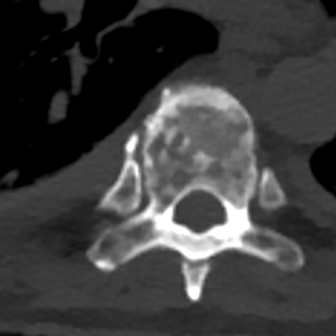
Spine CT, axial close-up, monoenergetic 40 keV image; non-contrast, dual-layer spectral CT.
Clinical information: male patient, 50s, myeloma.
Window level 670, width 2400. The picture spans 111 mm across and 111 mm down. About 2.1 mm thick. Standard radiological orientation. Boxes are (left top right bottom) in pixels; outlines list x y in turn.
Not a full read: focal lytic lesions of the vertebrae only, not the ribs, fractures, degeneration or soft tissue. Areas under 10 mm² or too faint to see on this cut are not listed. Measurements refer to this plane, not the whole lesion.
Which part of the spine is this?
Thoracic spine.
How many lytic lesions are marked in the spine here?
Three osteolytic lesions.
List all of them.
- 1.5 x 1.0 cm osteolytic lesion, outline (160 132 163 133 163 141 168 146 180 133 182 135 180 145 175 150 189 153 192 161 186 163 182 160 171 160 165 149 162 149 157 159 154 160 150 153 150 145 158 139).
- 1.3 x 0.8 cm osteolytic lesion, outline (176 170 183 170 189 179 182 186 165 183 160 189 160 195 171 196 172 201 162 203 161 196 156 194 154 187 158 185 159 179 171 178).
- 0.6 x 0.5 cm osteolytic lesion, at (207 161 221 177).